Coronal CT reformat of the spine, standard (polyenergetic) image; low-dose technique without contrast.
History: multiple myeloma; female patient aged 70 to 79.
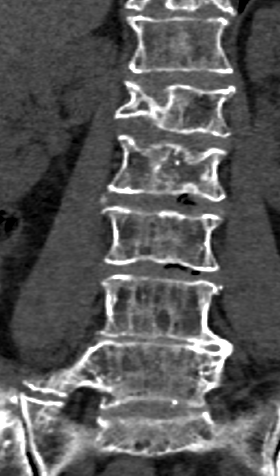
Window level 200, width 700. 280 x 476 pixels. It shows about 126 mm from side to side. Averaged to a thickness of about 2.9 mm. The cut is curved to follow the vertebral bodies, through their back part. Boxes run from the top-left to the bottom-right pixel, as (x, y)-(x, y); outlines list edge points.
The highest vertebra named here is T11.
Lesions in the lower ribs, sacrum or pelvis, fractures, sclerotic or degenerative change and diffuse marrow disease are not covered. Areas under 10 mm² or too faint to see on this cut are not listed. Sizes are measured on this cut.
The image shows T11 to L5.
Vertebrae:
T11: (127, 0)-(232, 11); T12: (129, 17)-(232, 72); L1: (116, 83)-(234, 136); L2: (108, 136)-(225, 200); L3: (103, 208)-(220, 271); L4: (101, 275)-(221, 344); L5: (27, 341)-(232, 408)
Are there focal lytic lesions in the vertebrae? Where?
Osteolytic lesion, 13 mm, at (142, 24)-(156, 52). Osteolytic lesion, 6 mm, at (163, 49)-(169, 60). Osteolytic lesion, 8 mm, at (192, 45)-(208, 59). 5 mm osteolytic lesion, at (138, 102)-(147, 109). 18 mm osteolytic lesion, at (183, 94)-(215, 126). 17 mm osteolytic lesion, at (127, 151)-(147, 187). 18 mm osteolytic lesion, at (163, 153)-(202, 183). 11 mm osteolytic lesion, in 3 parts (size of the first), (118, 217)-(134, 240), (185, 222)-(204, 244) and (140, 247)-(152, 254). 21 mm osteolytic lesion, in 4 parts (size of the first), (181, 290)-(199, 335), (114, 287)-(128, 319), (155, 310)-(169, 330) and (135, 289)-(147, 302). 10 mm osteolytic lesion, at (95, 353)-(107, 374).
In all, ten osteolytic lesions on this image. The largest measures 21 mm.